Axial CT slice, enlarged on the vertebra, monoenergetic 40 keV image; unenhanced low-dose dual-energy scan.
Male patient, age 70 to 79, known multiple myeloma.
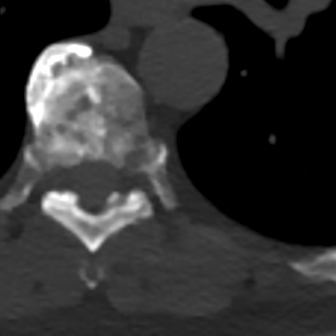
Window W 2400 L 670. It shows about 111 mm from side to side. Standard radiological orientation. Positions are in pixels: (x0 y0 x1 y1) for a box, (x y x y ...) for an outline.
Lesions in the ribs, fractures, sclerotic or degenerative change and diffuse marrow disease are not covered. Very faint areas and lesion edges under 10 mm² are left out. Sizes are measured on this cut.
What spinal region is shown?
The slice lies in the thoracic spine.
The slice cuts parts of T6, T7 and T8.
Vertebra: (28 48 153 250).
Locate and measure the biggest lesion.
1.2 x 0.5 cm lytic lesion, at (124 136 144 167).